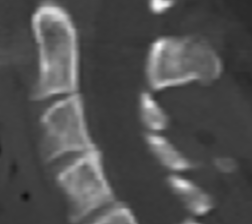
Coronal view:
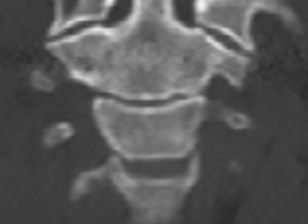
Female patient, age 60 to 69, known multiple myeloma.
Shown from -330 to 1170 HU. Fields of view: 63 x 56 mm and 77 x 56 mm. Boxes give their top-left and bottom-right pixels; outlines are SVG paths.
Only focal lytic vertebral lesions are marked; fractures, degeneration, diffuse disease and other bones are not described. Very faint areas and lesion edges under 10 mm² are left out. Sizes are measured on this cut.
Sagittal and coronal CT close-ups of one vertebra, virtual monoenergetic reconstruction at 80 keV; low-dose, no contrast.
Cervical spine.
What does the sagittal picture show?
No lytic lesion is recorded on this cut.
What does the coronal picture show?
No focal lytic lesion is marked on this image.